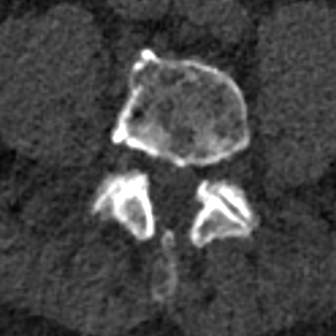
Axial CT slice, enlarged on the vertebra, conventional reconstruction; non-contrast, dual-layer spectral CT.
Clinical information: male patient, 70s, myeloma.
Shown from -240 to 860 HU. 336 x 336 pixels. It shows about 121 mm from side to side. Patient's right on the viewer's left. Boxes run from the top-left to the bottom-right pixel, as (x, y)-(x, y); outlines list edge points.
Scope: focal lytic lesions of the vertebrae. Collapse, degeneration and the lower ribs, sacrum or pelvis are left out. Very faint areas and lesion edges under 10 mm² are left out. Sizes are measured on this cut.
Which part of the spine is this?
Region: lumbar spine.
Levels in the slice: L4 and L5.
Vertebra: (109, 50)-(248, 298).
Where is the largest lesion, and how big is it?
19 x 8 mm focal osteolytic lesion, outline (169, 99) (173, 105) (170, 113) (172, 120) (194, 132) (191, 140) (182, 149) (177, 148) (179, 143) (160, 121) (160, 111) (157, 106).
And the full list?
- 8 x 5 mm focal osteolytic lesion, at (133, 101)-(148, 119).
- 19 x 8 mm focal osteolytic lesion, outline (169, 99) (173, 105) (170, 113) (172, 120) (194, 132) (191, 140) (182, 149) (177, 148) (179, 143) (160, 121) (160, 111) (157, 106).